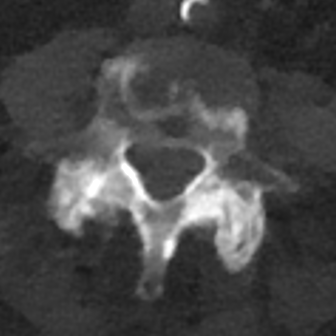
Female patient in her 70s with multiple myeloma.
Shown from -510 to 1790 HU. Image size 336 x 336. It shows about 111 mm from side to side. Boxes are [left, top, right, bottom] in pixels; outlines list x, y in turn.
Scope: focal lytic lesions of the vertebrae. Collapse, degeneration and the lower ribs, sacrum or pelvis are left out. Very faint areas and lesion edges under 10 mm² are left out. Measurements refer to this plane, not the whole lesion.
Spine CT, axial close-up, 40 keV virtual monoenergetic image; non-contrast, dual-layer spectral CT.
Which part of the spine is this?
Region: lumbar spine.
Vertebra: [32, 59, 293, 296].
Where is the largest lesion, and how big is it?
Focal lytic lesion, 10 x 7 mm, at [158, 116, 188, 136].